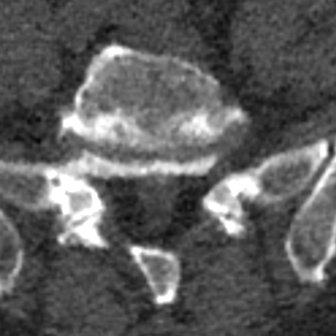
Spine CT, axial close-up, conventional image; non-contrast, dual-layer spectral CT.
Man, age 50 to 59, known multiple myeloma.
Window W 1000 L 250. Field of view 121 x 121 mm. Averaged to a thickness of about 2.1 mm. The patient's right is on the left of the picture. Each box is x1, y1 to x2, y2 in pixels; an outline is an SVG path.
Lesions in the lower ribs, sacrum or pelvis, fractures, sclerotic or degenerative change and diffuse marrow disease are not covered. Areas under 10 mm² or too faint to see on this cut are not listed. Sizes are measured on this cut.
The slice lies in the lumbar spine.
Vertebra: x1=60 y1=44 x2=243 y2=303.
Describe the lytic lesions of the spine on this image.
Focal osteolytic lesion, 5 by 4 mm, at x1=149 y1=70 x2=159 y2=80.
Focal osteolytic lesion, 8 by 5 mm, at x1=220 y1=84 x2=234 y2=105.